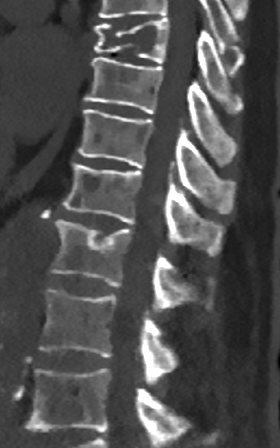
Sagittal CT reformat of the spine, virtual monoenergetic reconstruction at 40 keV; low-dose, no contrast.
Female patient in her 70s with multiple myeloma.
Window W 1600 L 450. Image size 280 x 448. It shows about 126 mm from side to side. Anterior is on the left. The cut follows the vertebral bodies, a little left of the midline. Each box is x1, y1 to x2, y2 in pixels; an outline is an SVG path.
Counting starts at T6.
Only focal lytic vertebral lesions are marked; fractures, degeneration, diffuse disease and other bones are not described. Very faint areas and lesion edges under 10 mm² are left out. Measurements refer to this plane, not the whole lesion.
The image shows T6 to L3.
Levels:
T6: x1=225 y1=0 x2=247 y2=19
T7: x1=101 y1=0 x2=243 y2=73
T8: x1=94 y1=19 x2=242 y2=113
T9: x1=85 y1=57 x2=236 y2=165
T10: x1=79 y1=110 x2=234 y2=213
T11: x1=63 y1=165 x2=223 y2=255
T12: x1=53 y1=221 x2=186 y2=310
L1: x1=40 y1=290 x2=176 y2=382
L2: x1=27 y1=369 x2=215 y2=445
L3: x1=77 y1=440 x2=106 y2=447
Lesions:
| Finding | Size | Location |
|---|---|---|
| lytic lesion | 26 x 12 mm | x1=101 y1=26 x2=158 y2=52 |
| lytic lesion | 11 x 7 mm | x1=118 y1=69 x2=140 y2=83 |
| lytic lesion | 4 x 3 mm | x1=94 y1=134 x2=101 y2=142 |
| lytic lesion | 7 x 3 mm | x1=138 y1=127 x2=145 y2=142 |
| lytic lesion | 6 x 4 mm | x1=72 y1=194 x2=80 y2=206 |
| lytic lesion | 9 x 8 mm | x1=83 y1=174 x2=100 y2=191 |
| lytic lesion | 12 x 8 mm | x1=66 y1=246 x2=82 y2=269 |